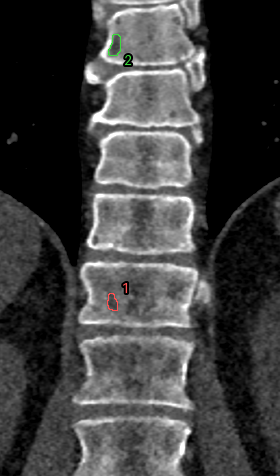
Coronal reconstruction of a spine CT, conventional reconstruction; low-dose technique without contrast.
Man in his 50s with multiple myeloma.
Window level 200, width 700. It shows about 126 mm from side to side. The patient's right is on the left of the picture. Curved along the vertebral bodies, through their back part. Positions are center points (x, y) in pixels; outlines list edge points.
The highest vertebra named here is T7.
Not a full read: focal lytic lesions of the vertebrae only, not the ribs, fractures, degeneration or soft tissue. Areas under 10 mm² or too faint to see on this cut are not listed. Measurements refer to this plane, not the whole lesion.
Vertebrae in view: T7 to L2.
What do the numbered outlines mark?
1. 8 mm focal osteolytic lesion, at center (112, 301).
2. 9 mm focal osteolytic lesion, at center (114, 44).